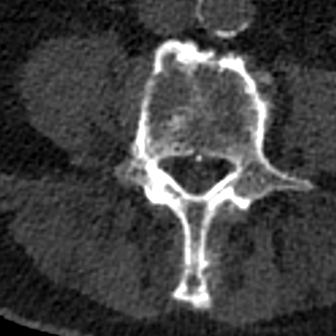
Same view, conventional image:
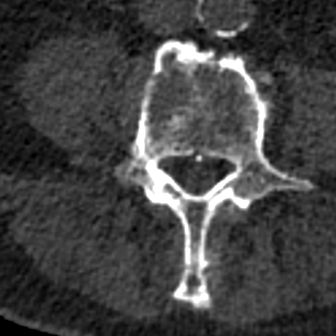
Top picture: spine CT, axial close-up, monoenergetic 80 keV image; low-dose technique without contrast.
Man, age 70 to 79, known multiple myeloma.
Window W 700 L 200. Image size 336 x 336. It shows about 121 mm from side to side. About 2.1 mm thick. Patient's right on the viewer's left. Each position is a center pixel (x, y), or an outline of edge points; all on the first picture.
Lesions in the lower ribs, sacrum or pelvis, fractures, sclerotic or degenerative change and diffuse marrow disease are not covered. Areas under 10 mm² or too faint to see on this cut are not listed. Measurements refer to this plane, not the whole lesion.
The slice lies in the lumbar spine.
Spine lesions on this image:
| Finding | Size | Location |
|---|---|---|
| focal osteolytic lesion | 25 by 13 mm | in 2 parts (size of the first), outline (173, 69) (177, 69) (183, 74) (189, 88) (189, 97) (183, 106) (175, 106) (171, 110) (170, 119) (164, 120) (160, 124) (156, 135) (153, 133) (150, 121) (150, 102) (158, 78) (167, 77) and outline (224, 69) (235, 75) (238, 93) (244, 98) (237, 112) (244, 123) (241, 129) (244, 136) (249, 138) (248, 141) (245, 140) (244, 136) (222, 133) (220, 128) (226, 114) (219, 107) (212, 107) (212, 95) (220, 86) (220, 74) |